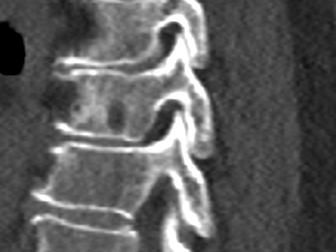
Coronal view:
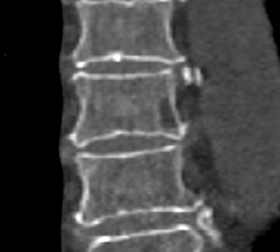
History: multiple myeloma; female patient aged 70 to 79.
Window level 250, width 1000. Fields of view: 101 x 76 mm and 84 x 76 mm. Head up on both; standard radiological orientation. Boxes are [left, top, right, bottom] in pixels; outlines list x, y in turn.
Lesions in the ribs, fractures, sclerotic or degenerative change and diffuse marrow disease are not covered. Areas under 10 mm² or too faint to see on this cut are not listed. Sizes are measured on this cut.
Sagittal and coronal CT close-ups of one vertebra, conventional image; low-dose technique without contrast.
Thoracic spine.
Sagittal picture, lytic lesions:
Osteolytic lesion, 0.9 x 0.4 cm, at [108, 101, 122, 130].
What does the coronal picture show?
- Osteolytic lesion, 0.9 x 0.5 cm, at [160, 99, 177, 129].
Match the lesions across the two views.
Sagittal [108, 101, 122, 130] matches coronal [160, 99, 177, 129]; AP 4 mm, transverse 5 mm, craniocaudal 9 mm.